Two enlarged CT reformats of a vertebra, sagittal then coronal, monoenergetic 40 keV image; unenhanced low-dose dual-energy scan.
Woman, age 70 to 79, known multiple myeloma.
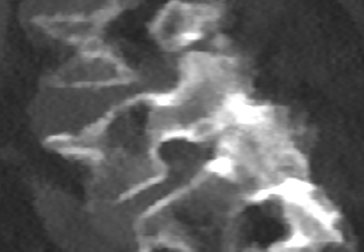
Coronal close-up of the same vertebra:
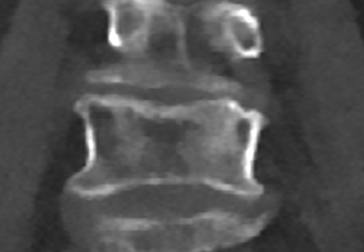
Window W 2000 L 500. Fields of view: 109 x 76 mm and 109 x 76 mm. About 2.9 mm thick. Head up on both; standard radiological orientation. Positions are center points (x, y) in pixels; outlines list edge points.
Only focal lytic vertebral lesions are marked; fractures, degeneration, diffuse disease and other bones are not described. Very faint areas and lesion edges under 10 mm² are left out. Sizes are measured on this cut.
Lumbar spine.
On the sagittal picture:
| Label | Size on this cut | Position |
|---|---|---|
| focal lytic lesion | 17 by 12 mm | center (127, 130) |
| focal lytic lesion | partly visible | outline (176, 206) (185, 208) (194, 217) (208, 214) (220, 231) (219, 251) (197, 251) (200, 243) (190, 230) (175, 218) |
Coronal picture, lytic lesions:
| Finding | Size | Location |
|---|---|---|
| focal lytic lesion | 16 by 8 mm | center (104, 132) |
| focal lytic lesion | 14 by 12 mm | center (166, 137) |
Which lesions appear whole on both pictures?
The lesion at center (127, 130) (sagittal) is the one at center (104, 132) (coronal): 12 mm front to back, 9 mm side to side, 16 mm tall.